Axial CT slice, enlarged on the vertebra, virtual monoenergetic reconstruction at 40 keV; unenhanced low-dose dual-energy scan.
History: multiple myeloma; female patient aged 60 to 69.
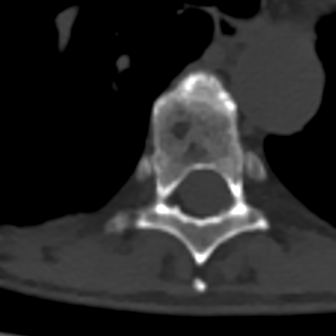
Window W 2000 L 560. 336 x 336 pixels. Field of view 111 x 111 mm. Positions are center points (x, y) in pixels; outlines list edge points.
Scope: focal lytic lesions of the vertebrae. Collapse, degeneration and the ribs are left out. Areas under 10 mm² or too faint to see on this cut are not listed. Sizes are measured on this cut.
The slice lies in the thoracic spine.
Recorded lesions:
[{"label": "focal osteolytic lesion", "size": "6 by 5 mm", "location": "center (180, 130)"},
{"label": "focal osteolytic lesion", "size": "8 by 6 mm", "location": "center (195, 152)"}]